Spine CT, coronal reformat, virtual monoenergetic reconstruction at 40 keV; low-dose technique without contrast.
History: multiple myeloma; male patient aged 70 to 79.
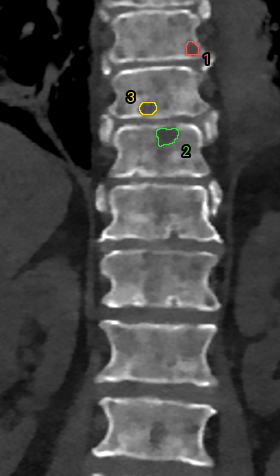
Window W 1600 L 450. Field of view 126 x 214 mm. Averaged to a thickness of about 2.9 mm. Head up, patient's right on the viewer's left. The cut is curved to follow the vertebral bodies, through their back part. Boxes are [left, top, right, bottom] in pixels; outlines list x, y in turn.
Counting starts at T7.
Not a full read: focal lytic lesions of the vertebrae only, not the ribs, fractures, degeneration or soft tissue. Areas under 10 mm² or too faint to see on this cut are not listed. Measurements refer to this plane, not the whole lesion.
Vertebrae in view: T7 to L2.
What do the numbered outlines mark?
1. Lytic lesion, 6 mm, at [187, 42, 197, 53].
2. Lytic lesion, 10 mm, at [157, 129, 177, 145].
3. Lytic lesion, 7 mm, at [140, 103, 155, 113].